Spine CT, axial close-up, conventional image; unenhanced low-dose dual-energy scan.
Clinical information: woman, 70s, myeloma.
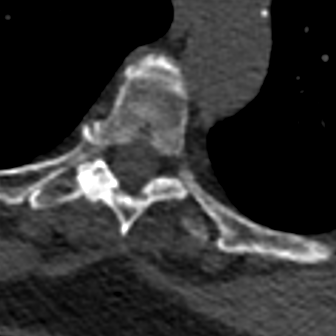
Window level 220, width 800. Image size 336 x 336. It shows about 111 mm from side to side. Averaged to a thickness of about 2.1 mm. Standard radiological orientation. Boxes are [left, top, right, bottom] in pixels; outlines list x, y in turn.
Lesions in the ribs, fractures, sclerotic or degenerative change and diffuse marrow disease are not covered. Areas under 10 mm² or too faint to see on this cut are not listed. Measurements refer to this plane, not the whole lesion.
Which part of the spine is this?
Thoracic spine.
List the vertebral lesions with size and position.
No lytic lesion was outlined on this cut.